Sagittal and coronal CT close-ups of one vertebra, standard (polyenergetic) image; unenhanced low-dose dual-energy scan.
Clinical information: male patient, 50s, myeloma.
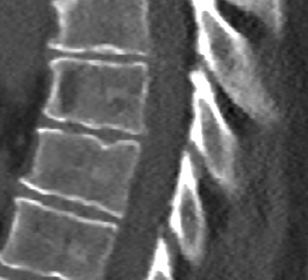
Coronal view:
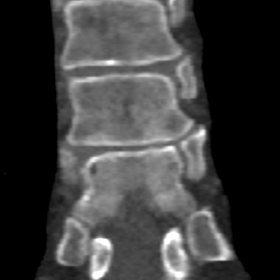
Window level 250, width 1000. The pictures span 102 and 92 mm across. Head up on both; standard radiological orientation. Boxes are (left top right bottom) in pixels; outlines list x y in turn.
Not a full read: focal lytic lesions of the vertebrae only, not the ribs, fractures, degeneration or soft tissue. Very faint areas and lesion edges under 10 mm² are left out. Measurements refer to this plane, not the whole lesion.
Region: thoracic spine.
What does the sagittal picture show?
Lytic lesion, 14 x 6 mm, at (60 69 79 112); mean about 20 HU.
Lytic lesion, 10 x 5 mm, at (109 98 138 112).
Lytic lesion, 6 x 4 mm, at (52 255 67 266).
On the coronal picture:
- Lytic lesion, 5 x 4 mm, at (118 110 133 123).
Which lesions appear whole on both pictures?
Sagittal (109 98 138 112) matches coronal (118 110 133 123); AP 10 mm, transverse 5 mm, craniocaudal 5 mm.